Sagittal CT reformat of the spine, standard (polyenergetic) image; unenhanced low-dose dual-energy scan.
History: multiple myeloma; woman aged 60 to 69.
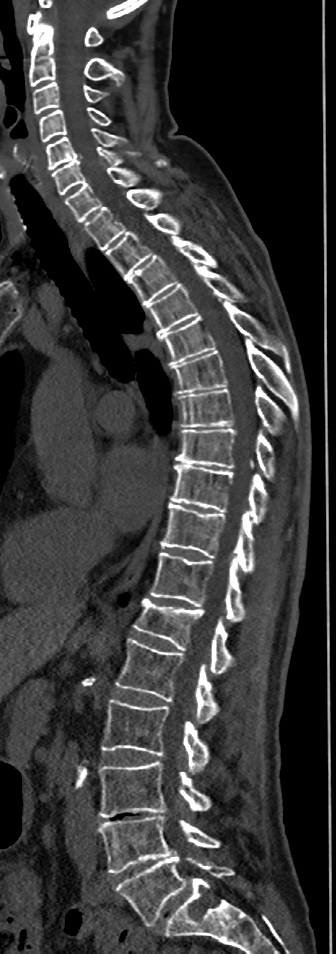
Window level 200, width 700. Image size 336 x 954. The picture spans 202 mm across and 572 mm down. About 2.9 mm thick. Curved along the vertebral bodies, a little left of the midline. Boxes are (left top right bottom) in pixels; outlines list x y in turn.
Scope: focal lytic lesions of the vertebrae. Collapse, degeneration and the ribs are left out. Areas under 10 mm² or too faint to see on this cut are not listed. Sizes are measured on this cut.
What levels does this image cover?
Vertebrae in view: C1 to L5.
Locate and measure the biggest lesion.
Focal osteolytic lesion, 24 mm, outline (152 768 157 769 158 772 157 777 154 779 152 783 153 786 157 788 157 793 159 796 153 798 149 806 147 806 146 804 149 801 146 799 146 796 141 792 145 787 143 783 139 781 137 778 144 777 142 780 147 784 148 776 150 774 149 770); attenuation near 20 HU.
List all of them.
- Focal osteolytic lesion, 6 mm, at (34 60 43 65).
- Focal osteolytic lesion, 15 mm, seen as 2 separate areas, of which the first was measured, (111 250 130 271) and (127 236 142 252); attenuation near 10 HU.
- Focal osteolytic lesion, 15 mm, at (137 277 149 299); attenuation near -10 HU.
- Focal osteolytic lesion, 8 mm, at (191 251 202 258).
- Focal osteolytic lesion, 9 mm, at (160 312 168 325).
- Focal osteolytic lesion, 9 mm, at (197 365 206 378).
- Focal osteolytic lesion, 16 mm, at (211 358 222 383); attenuation near 40 HU.
- Focal osteolytic lesion, 8 mm, at (218 393 227 404).
- Focal osteolytic lesion, 13 mm, at (192 436 198 456).
- Focal osteolytic lesion, 8 mm, at (189 485 193 498).
- Focal osteolytic lesion, 7 mm, at (212 475 217 485).
- Focal osteolytic lesion, 10 mm, at (148 613 160 625).
- Focal osteolytic lesion, 8 mm, at (137 736 148 747).
- Focal osteolytic lesion, 6 mm, at (106 775 113 781).
- Focal osteolytic lesion, 24 mm, outline (152 768 157 769 158 772 157 777 154 779 152 783 153 786 157 788 157 793 159 796 153 798 149 806 147 806 146 804 149 801 146 799 146 796 141 792 145 787 143 783 139 781 137 778 144 777 142 780 147 784 148 776 150 774 149 770); attenuation near 20 HU.
- Focal osteolytic lesion, 7 mm, at (129 844 135 853).
- Focal osteolytic lesion, 12 mm, seen as 2 separate areas, of which the first was measured, (147 828 159 845) and (137 824 143 829); attenuation near 40 HU.